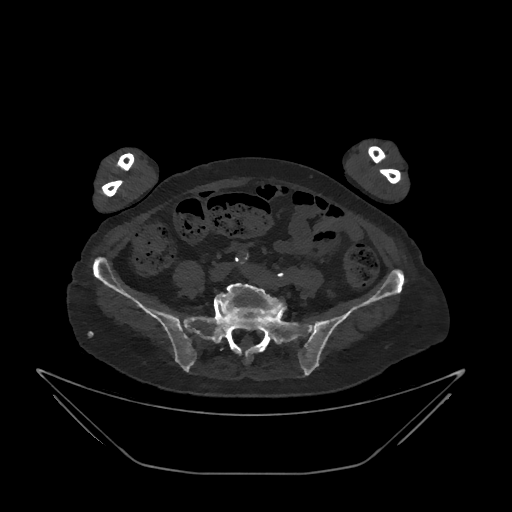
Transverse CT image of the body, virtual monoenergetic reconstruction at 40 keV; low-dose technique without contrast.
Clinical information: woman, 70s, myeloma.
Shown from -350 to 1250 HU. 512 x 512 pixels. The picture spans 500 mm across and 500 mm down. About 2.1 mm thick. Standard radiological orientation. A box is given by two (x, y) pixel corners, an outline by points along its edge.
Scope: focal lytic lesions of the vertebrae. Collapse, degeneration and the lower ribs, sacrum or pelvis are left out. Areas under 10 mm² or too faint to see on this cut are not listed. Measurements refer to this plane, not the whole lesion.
Region: lumbar spine.
Vertebra: (216, 283)-(281, 314).
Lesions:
No lytic lesion was outlined on this cut.